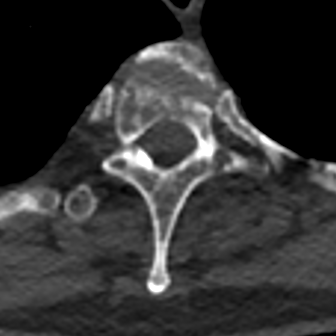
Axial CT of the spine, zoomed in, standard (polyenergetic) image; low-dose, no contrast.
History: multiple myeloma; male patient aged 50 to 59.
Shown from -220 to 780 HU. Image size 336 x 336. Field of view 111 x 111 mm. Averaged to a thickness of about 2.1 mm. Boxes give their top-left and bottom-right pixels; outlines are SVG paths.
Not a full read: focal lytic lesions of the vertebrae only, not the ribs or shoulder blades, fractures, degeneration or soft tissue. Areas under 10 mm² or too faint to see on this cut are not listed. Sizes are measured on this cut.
Thoracic spine.
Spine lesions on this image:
[{"label": "focal lytic lesion", "size": "18 x 6 mm", "location": "outline M181 34H192L209 47L215 65L220 68L219 74L208 66L201 65L206 55L197 46L186 39L177 41Z"},
{"label": "focal lytic lesion", "size": "15 x 11 mm", "location": "outline M129 87L134 88V99L137 105L140 108H151L155 115L144 122L141 120V115L137 113L132 117L131 127L123 131L121 130L123 118L121 109Z"}]